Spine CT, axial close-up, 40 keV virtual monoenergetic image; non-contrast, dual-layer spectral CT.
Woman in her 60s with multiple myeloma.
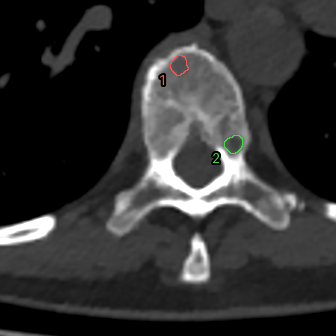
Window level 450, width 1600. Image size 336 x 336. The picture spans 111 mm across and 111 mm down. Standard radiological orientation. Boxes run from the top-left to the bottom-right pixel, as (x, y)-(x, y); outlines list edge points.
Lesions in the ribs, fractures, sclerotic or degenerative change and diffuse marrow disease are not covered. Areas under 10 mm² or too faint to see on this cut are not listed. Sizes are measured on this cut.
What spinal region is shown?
Thoracic spine.
Levels in the slice: T9 and T10.
T10 lies at (106, 44)-(289, 232).
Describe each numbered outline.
1. Osteolytic lesion, 6 x 5 mm, at (171, 56)-(187, 74).
2. Osteolytic lesion, 6 x 5 mm, at (225, 136)-(241, 152).